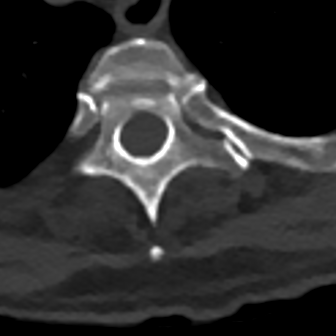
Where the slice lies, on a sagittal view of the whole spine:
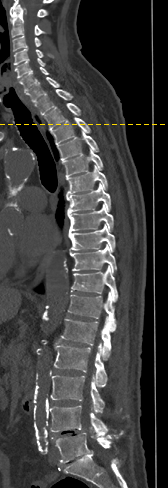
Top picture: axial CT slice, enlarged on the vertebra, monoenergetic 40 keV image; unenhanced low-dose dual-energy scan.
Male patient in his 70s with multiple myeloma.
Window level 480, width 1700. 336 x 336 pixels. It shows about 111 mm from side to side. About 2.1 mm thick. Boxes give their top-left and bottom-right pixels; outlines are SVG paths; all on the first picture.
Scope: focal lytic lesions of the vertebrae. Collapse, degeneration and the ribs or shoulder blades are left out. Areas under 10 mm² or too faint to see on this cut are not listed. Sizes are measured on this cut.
Levels in the slice: T2 and T3.
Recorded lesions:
No lytic lesion is recorded on this cut.